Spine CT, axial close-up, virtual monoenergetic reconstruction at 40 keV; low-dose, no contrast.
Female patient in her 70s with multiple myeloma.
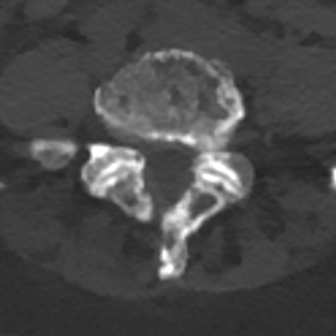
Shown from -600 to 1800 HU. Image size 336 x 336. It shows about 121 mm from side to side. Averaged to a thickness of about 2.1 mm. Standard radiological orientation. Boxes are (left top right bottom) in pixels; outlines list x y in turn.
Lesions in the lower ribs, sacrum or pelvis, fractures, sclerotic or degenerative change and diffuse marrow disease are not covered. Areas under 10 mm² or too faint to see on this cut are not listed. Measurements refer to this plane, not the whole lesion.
Region: lumbar spine.
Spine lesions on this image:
17 x 10 mm osteolytic lesion, in 5 parts (size of the first), outline (206 76 210 79 219 80 211 101 227 110 227 115 222 119 214 119 205 111 198 109 198 94 206 88 204 80), (152 57 177 74), (169 85 183 105), (185 63 202 75) and (120 95 127 105).
9 x 5 mm osteolytic lesion, at (193 196 213 213).